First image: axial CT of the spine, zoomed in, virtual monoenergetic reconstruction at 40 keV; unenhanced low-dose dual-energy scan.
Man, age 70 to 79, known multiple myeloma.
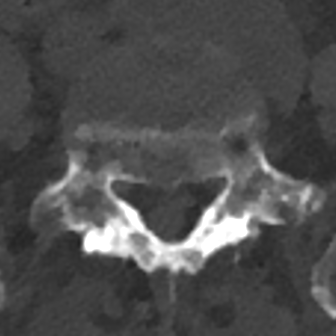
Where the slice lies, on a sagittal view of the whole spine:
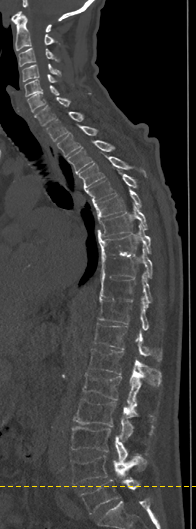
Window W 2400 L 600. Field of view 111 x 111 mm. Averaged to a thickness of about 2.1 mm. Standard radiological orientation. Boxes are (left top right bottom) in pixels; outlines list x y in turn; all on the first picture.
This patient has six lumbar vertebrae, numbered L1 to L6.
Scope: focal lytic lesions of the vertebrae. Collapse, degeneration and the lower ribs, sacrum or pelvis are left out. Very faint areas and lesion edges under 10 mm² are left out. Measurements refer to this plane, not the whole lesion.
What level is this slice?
Level: L6.
The vertebra's cross-section is at (31 115 311 271).
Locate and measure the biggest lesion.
1.0 x 0.6 cm lytic lesion, at (84 142 101 170).
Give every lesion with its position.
1.0 x 0.6 cm lytic lesion, at (84 142 101 170).
0.6 x 0.5 cm lytic lesion, at (229 137 245 152).